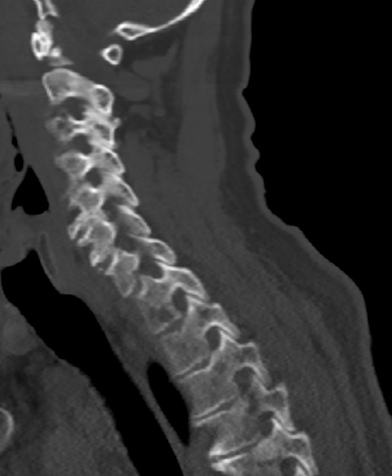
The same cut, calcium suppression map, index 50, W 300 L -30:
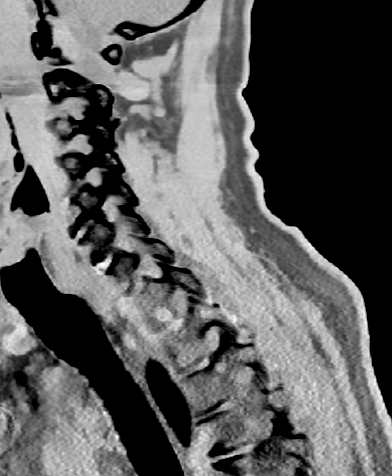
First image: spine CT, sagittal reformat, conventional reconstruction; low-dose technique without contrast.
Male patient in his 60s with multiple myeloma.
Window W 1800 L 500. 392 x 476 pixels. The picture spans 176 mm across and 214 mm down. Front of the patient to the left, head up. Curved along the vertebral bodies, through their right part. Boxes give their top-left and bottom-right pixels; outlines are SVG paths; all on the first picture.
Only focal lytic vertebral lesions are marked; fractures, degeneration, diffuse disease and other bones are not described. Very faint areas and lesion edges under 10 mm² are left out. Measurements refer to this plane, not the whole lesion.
Vertebrae in view: C1 to T5.
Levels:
C1: x1=32 y1=25 x2=122 y2=66; C2: x1=42 y1=69 x2=113 y2=116; C3: x1=47 y1=109 x2=120 y2=148; C4: x1=57 y1=141 x2=124 y2=188; C5: x1=68 y1=171 x2=139 y2=238; C6: x1=77 y1=205 x2=150 y2=265; C7: x1=102 y1=236 x2=176 y2=296; T1: x1=134 y1=263 x2=208 y2=332; T2: x1=162 y1=296 x2=239 y2=372; T3: x1=182 y1=331 x2=269 y2=415; T4: x1=201 y1=377 x2=293 y2=456; T5: x1=212 y1=418 x2=317 y2=475
Lesions:
Focal lytic lesion, 0.6 x 0.4 cm, at x1=58 y1=118 x2=67 y2=127. 1.1 x 0.7 cm focal lytic lesion, at x1=149 y1=307 x2=172 y2=321. 0.5 x 0.4 cm focal lytic lesion, at x1=215 y1=363 x2=224 y2=372. Focal lytic lesion, 0.8 x 0.6 cm, at x1=242 y1=425 x2=258 y2=439.
Summary: four focal lytic lesions. Largest: 1.1 x 0.7 cm.